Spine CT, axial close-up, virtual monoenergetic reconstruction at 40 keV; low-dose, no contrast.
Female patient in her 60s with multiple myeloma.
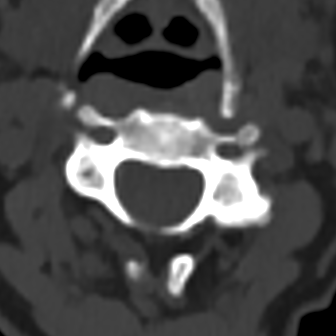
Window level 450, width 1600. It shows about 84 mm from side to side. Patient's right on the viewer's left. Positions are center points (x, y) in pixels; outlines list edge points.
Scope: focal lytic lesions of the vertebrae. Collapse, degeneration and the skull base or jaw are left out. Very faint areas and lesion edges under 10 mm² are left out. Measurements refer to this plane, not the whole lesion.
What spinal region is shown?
Cervical spine.
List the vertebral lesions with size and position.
No lytic lesion was outlined on this cut.